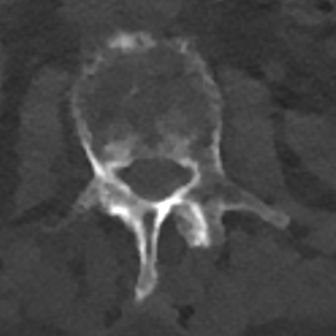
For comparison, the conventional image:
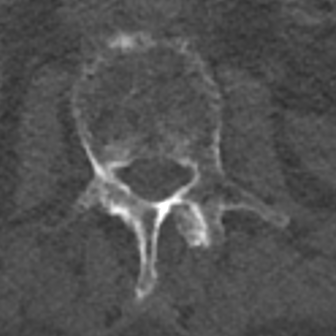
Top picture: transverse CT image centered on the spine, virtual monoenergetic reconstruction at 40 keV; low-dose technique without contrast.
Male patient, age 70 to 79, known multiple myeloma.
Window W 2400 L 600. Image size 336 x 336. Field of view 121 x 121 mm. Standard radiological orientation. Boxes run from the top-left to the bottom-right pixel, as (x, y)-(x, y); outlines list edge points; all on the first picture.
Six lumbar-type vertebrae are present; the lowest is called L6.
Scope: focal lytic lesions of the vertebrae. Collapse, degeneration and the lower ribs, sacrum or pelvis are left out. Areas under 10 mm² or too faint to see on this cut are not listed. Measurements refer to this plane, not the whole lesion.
The slice lies in the lumbar spine.
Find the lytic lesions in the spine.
| Finding | Size | Location |
|---|---|---|
| focal lytic lesion | 10 x 5 mm | (195, 126)-(213, 149) |